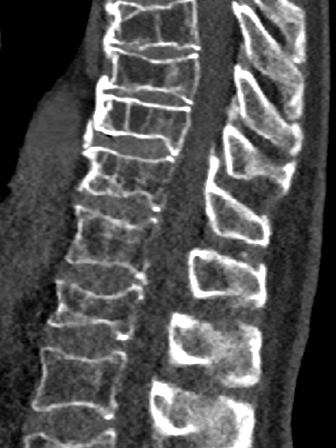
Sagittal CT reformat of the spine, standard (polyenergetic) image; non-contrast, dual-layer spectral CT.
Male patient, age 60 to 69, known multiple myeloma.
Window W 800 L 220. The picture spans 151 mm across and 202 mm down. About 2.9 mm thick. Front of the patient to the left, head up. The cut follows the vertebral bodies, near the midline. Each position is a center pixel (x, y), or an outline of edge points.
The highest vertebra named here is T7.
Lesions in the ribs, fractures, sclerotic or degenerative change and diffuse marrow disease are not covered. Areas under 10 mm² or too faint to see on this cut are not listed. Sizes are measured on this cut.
The image shows T7 to L3.
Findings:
Focal osteolytic lesion, 19 x 14 mm, seen as 2 separate areas, of which the first was measured, center (175, 24) and center (139, 26).
Focal osteolytic lesion, 23 x 12 mm, seen as 2 separate areas, of which the first was measured, center (141, 70) and center (186, 73).
Focal osteolytic lesion, 14 x 11 mm, seen as 2 separate areas, of which the first was measured, center (141, 119) and center (117, 115).
Focal osteolytic lesion, 14 x 6 mm, at center (178, 125).
Focal osteolytic lesion, 14 x 9 mm, seen as 2 separate areas, of which the first was measured, center (128, 175) and center (106, 163).
Focal osteolytic lesion, 15 x 7 mm, at center (157, 177).
Focal osteolytic lesion, 17 x 9 mm, at center (92, 236).
Focal osteolytic lesion, 4 x 3 mm, at center (148, 232).
Focal osteolytic lesion, 8 x 6 mm, seen as 2 separate areas, of which the first was measured, center (74, 302) and center (91, 312).
Focal osteolytic lesion, 24 x 15 mm, seen as 2 separate areas, of which the first was measured, center (61, 376) and center (105, 384).
Focal osteolytic lesion, partly visible, at center (38, 442).